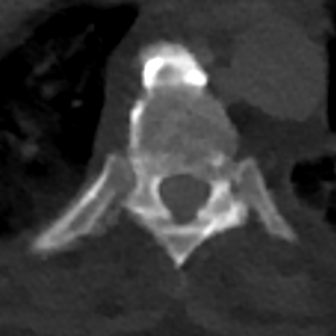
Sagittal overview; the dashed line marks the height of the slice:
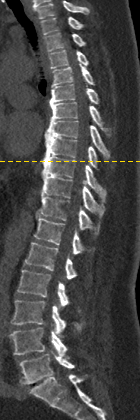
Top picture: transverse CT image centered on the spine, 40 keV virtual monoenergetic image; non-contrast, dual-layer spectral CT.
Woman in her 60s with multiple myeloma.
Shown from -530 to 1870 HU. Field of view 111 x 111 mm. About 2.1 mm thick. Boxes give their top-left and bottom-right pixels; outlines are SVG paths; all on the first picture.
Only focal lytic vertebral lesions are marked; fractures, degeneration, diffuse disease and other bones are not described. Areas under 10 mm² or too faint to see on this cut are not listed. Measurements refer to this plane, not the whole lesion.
Levels in the slice: T8 and T9.
T9 lies at x1=124 y1=44 x2=244 y2=221.
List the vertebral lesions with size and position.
No lytic lesion was outlined on this cut.